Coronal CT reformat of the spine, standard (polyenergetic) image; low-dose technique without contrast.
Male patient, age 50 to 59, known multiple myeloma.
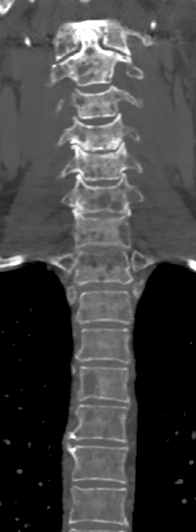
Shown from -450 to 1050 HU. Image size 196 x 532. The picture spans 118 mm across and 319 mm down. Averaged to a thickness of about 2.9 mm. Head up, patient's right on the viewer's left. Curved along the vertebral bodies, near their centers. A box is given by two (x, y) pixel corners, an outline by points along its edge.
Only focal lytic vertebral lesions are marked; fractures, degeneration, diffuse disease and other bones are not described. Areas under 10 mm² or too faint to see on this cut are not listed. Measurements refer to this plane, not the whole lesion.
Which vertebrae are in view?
Levels shown: C1 to T8.
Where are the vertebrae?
C1: (53, 19)-(154, 60)
C2: (50, 29)-(142, 86)
C3: (57, 86)-(141, 118)
C4: (59, 114)-(139, 150)
C5: (60, 143)-(141, 180)
C6: (62, 174)-(142, 213)
C7: (72, 208)-(130, 247)
T1: (73, 250)-(132, 284)
T2: (75, 291)-(132, 322)
T3: (75, 328)-(131, 363)
T4: (77, 367)-(129, 402)
T5: (68, 405)-(128, 442)
T6: (68, 446)-(127, 482)
T7: (68, 487)-(126, 524)
T8: (69, 529)-(124, 531)
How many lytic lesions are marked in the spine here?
16 focal lytic lesions.
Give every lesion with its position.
- Focal lytic lesion, 9 by 5 mm, seen as 2 separate areas, of which the first was measured, (78, 64)-(90, 73) and (80, 74)-(93, 80).
- Focal lytic lesion, 6 by 4 mm, at (77, 98)-(84, 104).
- Focal lytic lesion, 7 by 5 mm, at (75, 131)-(84, 140).
- Focal lytic lesion, 20 by 9 mm, at (90, 194)-(121, 209).
- Focal lytic lesion, 6 by 3 mm, at (78, 233)-(87, 237).
- Focal lytic lesion, 13 by 6 mm, at (118, 224)-(128, 244).
- Focal lytic lesion, 5 by 3 mm, at (90, 259)-(96, 266).
- Focal lytic lesion, 6 by 4 mm, seen as 2 separate areas, of which the first was measured, (107, 263)-(113, 272) and (114, 255)-(121, 261).
- Focal lytic lesion, 5 by 4 mm, at (82, 311)-(88, 318).
- Focal lytic lesion, 7 by 4 mm, at (119, 309)-(125, 318).
- Focal lytic lesion, 8 by 6 mm, at (80, 347)-(92, 357).
- Focal lytic lesion, 14 by 8 mm, at (83, 373)-(95, 394).
- Focal lytic lesion, 6 by 4 mm, at (86, 411)-(92, 418).
- Focal lytic lesion, 5 by 3 mm, at (103, 429)-(107, 436).
- Focal lytic lesion, 14 by 6 mm, at (112, 415)-(121, 437).
- Focal lytic lesion, 8 by 5 mm, at (73, 506)-(82, 519).